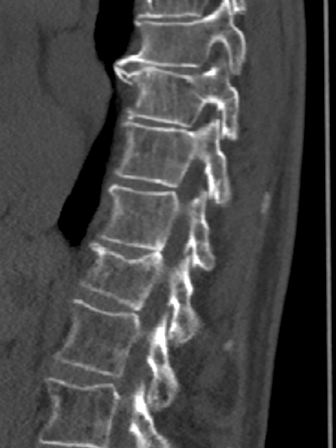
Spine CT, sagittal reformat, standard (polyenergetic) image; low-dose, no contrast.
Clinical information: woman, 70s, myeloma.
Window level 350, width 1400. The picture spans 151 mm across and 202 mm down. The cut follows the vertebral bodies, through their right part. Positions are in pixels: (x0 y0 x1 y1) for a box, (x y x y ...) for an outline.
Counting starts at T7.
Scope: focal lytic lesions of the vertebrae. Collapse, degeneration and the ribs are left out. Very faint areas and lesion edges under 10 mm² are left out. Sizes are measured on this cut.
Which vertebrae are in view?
Levels shown: T7 to L2.
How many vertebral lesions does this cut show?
Four focal osteolytic lesions.
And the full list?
Focal osteolytic lesion, 5 by 4 mm, at (178 79 188 87).
Focal osteolytic lesion, 7 by 5 mm, at (139 139 151 152).
Focal osteolytic lesion, 12 by 8 mm, at (59 388 76 414); attenuation near -30 HU.
Focal osteolytic lesion, 6 by 3 mm, seen as 2 separate areas, of which the first was measured, (99 402 108 412) and (86 417 92 433).